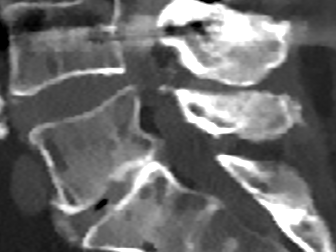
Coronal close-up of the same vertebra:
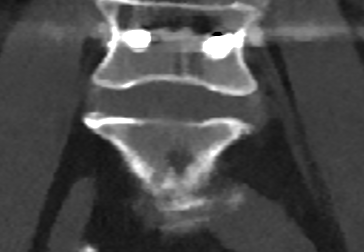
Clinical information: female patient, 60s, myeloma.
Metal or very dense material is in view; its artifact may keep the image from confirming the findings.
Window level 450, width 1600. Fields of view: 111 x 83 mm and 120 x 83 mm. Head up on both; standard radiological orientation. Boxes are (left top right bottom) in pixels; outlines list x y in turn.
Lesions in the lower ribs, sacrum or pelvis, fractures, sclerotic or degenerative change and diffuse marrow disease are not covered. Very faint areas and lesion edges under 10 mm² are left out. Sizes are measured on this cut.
Two enlarged CT reformats of a vertebra, sagittal then coronal, virtual monoenergetic reconstruction at 40 keV; non-contrast, dual-layer spectral CT.
The pictures show the lumbar spine.
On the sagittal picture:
Focal lytic lesion, 6 mm, at (46 57 57 74). 12 mm focal lytic lesion, outline (47 138 54 142 62 154 66 165 65 170 55 170 55 163 46 147).
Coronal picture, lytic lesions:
Focal lytic lesion, 5 mm, at (121 5 130 18). Focal lytic lesion, 10 mm, at (164 148 194 173).
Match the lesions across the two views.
The lesion at (46 138 66 171) (sagittal) is the one at (164 148 194 173) (coronal): 7 mm front to back, 10 mm side to side, 11 mm tall.